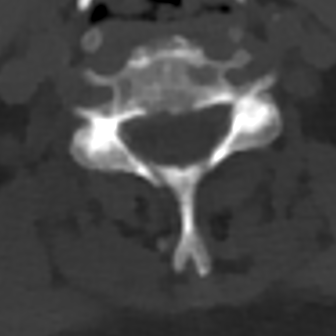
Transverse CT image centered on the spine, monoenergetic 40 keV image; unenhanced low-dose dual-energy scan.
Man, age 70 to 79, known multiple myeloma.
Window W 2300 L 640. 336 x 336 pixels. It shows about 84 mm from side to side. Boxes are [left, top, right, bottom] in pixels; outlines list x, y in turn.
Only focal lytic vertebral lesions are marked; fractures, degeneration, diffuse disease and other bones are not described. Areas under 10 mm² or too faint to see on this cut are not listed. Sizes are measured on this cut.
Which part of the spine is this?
Region: cervical spine.
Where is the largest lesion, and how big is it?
0.7 x 0.5 cm osteolytic lesion, outline [207, 64, 217, 70, 217, 76, 201, 84, 194, 81, 189, 75, 189, 67, 200, 68].